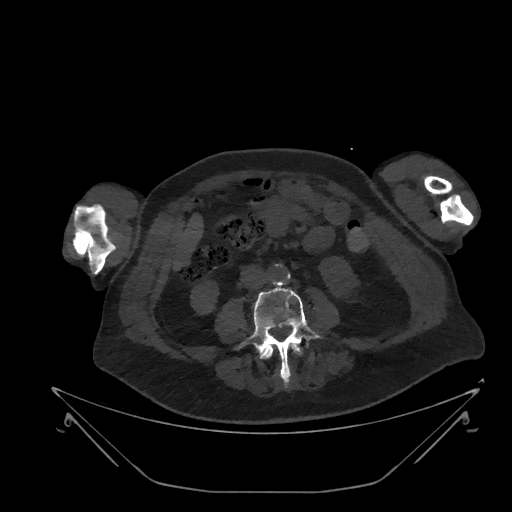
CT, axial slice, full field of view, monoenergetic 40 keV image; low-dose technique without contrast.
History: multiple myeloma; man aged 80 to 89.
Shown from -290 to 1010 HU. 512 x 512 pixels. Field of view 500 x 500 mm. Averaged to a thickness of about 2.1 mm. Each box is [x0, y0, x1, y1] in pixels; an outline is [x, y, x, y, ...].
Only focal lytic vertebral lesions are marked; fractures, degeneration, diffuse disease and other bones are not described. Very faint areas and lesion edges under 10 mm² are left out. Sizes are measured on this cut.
Region: lumbar spine.
Vertebra: [234, 288, 318, 380].
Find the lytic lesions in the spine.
- 20 mm focal osteolytic lesion, at [289, 296, 299, 315].